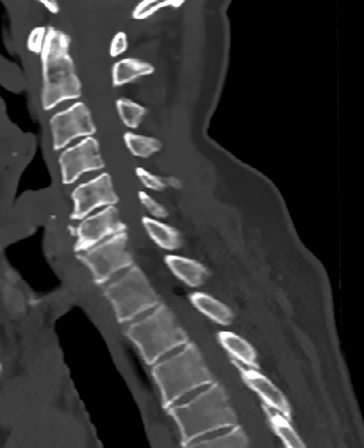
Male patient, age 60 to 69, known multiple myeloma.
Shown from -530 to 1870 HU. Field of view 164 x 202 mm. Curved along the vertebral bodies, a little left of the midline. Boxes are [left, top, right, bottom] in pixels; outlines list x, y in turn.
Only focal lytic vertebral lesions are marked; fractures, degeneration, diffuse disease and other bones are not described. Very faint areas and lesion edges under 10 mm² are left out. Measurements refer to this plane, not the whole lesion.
Sagittal reconstruction of a spine CT, monoenergetic 40 keV image; non-contrast, dual-layer spectral CT.
The image shows C1 to T5.
Spine lesions on this image:
| Label | Size on this cut | Position |
|---|---|---|
| focal lytic lesion | 0.7 x 0.4 cm | [49, 68, 57, 82] |
| focal lytic lesion | 0.5 x 0.3 cm | [85, 190, 91, 199] |
| focal lytic lesion | 0.8 x 0.6 cm | [92, 256, 110, 272] |